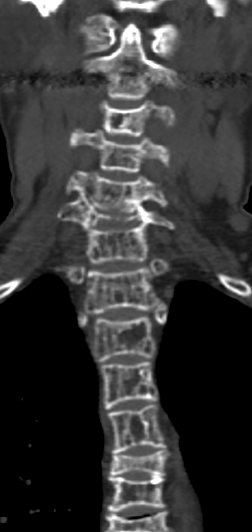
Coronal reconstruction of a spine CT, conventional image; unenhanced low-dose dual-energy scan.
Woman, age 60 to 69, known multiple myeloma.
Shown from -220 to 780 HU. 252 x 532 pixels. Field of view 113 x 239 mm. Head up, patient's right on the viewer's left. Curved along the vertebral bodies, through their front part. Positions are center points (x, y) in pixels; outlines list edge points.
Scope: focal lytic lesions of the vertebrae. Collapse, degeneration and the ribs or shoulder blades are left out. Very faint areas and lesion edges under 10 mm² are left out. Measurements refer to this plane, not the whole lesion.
The image shows C1 to T7.
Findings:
- 12 mm osteolytic lesion, at center (133, 69).
- 7 mm osteolytic lesion, at center (118, 120).
- 18 mm osteolytic lesion, outline (117, 234) (124, 234) (122, 240) (126, 243) (129, 241) (130, 234) (132, 234) (137, 243) (132, 245) (129, 244) (124, 249) (124, 253) (121, 252) (119, 247) (121, 244) (117, 239) (114, 252) (112, 251) (111, 245) (99, 243) (100, 237) (107, 238).
- 6 mm osteolytic lesion, in 2 parts (size of the first), center (133, 298) and center (118, 297).
- 7 mm osteolytic lesion, at center (124, 282).
- 9 mm osteolytic lesion, at center (101, 343).
- 14 mm osteolytic lesion, outline (140, 324) (144, 325) (146, 335) (139, 343) (128, 347) (126, 344) (118, 341) (116, 338) (118, 334).
- 11 mm osteolytic lesion, in 3 parts (size of the first), center (131, 381), center (113, 384) and center (146, 389).
- 11 mm osteolytic lesion, in 2 parts (size of the first), center (136, 427) and center (120, 425).
- 10 mm osteolytic lesion, in 2 parts (size of the first), center (130, 493) and center (148, 487).
- 6 mm osteolytic lesion, at center (129, 526).